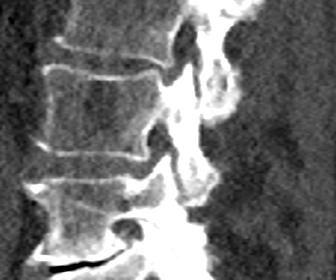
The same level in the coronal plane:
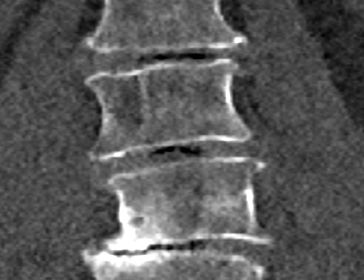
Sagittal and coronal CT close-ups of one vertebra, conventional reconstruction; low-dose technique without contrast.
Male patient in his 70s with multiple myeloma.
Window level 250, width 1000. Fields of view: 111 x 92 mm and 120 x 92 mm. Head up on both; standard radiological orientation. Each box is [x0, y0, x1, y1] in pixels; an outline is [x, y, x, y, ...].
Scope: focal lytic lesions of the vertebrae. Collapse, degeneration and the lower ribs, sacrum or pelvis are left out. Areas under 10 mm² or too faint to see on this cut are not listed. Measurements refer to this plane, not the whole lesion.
Region: lumbar spine.
The pictures are centered on L3. Neighbors in view: L1, L2, L4 and L5.
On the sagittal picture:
[{"label": "focal lytic lesion", "size": "18 x 11 mm", "location": "outline [95, 81, 103, 83, 104, 93, 109, 91, 110, 85, 113, 86, 116, 99, 114, 121, 111, 127, 98, 129, 95, 134, 91, 134, 93, 124, 86, 116, 82, 102, 90, 96, 91, 86]"}]
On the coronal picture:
[{"label": "focal lytic lesion", "size": "15 x 10 mm", "location": "outline [134, 79, 137, 81, 137, 110, 142, 118, 139, 123, 116, 119, 113, 112, 114, 102, 120, 96, 120, 87, 127, 86]"},
{"label": "focal lytic lesion", "size": "8 x 6 mm", "location": "outline [206, 81, 210, 81, 218, 91, 219, 101, 212, 104, 203, 102, 200, 85]"}]
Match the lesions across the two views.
The lesion at [82, 81, 116, 134] (sagittal) is the one at [113, 79, 142, 123] (coronal): 11 mm front to back, 10 mm side to side, 18 mm tall.